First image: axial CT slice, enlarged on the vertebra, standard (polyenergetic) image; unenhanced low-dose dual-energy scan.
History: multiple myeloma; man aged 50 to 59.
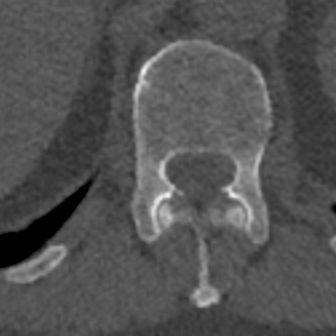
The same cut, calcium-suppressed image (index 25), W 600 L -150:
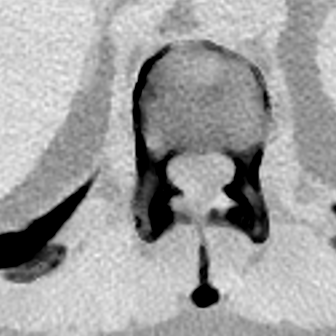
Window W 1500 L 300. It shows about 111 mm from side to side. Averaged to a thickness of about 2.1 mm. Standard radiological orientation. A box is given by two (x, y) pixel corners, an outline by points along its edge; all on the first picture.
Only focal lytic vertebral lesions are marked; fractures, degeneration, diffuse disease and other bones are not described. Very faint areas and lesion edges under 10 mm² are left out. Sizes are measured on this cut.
The slice lies in the thoracic and lumbar spine.
The vertebra's cross-section is at (130, 40)-(271, 242).
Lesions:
No focal lytic lesion is marked on this image.